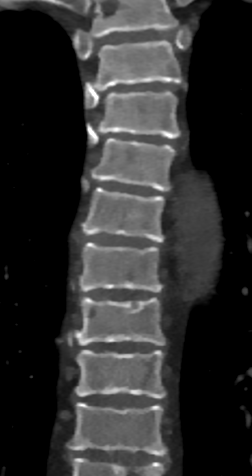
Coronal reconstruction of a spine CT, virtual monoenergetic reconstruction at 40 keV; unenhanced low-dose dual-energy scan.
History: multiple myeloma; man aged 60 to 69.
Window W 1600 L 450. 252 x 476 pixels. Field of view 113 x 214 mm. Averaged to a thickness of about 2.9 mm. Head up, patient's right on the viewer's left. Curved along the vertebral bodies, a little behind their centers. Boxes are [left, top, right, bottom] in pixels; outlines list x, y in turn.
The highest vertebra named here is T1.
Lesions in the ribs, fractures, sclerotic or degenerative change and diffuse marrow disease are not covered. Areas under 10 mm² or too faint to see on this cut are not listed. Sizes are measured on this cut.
The image shows T1 to T10.
Vertebrae:
T1: [90, 0, 178, 36]; T2: [94, 41, 180, 89]; T3: [99, 92, 180, 137]; T4: [92, 139, 175, 190]; T5: [83, 188, 165, 240]; T6: [81, 242, 162, 291]; T7: [75, 298, 165, 343]; T8: [75, 350, 165, 397]; T9: [68, 404, 165, 454]; T10: [72, 459, 164, 475]
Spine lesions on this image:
- Partly shown focal lytic lesion, at [101, 0, 119, 17].
- 8 x 5 mm focal lytic lesion, in 2 parts (size of the first), [139, 260, 151, 275] and [127, 272, 134, 280].
- 6 x 3 mm focal lytic lesion, in 2 parts (size of the first), [146, 362, 152, 373] and [140, 379, 147, 389].
- Partly shown focal lytic lesion, at [127, 470, 139, 475].